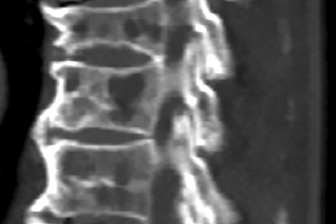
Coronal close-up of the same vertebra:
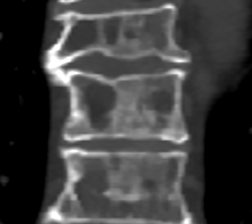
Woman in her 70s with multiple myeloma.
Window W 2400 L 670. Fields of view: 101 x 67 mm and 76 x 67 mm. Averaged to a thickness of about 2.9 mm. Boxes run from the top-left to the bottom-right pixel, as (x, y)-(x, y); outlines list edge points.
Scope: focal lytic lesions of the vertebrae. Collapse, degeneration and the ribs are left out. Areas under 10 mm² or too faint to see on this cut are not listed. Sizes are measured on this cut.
Sagittal and coronal CT close-ups of one vertebra, virtual monoenergetic reconstruction at 40 keV; low-dose technique without contrast.
Region: thoracic spine.
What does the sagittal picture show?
- 12 mm focal osteolytic lesion, at (125, 18)-(160, 40).
- 7 mm focal osteolytic lesion, at (66, 70)-(78, 90).
- 16 mm focal osteolytic lesion, at (108, 73)-(143, 124).
- 16 mm focal osteolytic lesion, in 2 parts (size of the first), outline (125, 158) (130, 164) (130, 173) (124, 187) (127, 191) (127, 205) (119, 208) (114, 204) (100, 204) (93, 188) (104, 186) (114, 189) (115, 167) and (63, 151)-(94, 182).
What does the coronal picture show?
14 mm focal osteolytic lesion, in 2 parts (size of the first), (61, 20)-(99, 53) and (103, 18)-(119, 43).
11 mm focal osteolytic lesion, in 2 parts (size of the first), (142, 14)-(167, 48) and (123, 26)-(140, 37).
18 mm focal osteolytic lesion, at (74, 76)-(115, 131).
9 mm focal osteolytic lesion, at (146, 87)-(174, 114).
17 mm focal osteolytic lesion, at (74, 160)-(109, 215).
7 mm focal osteolytic lesion, at (165, 158)-(177, 180).
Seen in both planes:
The lesion at (108, 73)-(143, 124) (sagittal) is the one at (74, 76)-(115, 131) (coronal): 11 mm front to back, 12 mm side to side, 17 mm tall.